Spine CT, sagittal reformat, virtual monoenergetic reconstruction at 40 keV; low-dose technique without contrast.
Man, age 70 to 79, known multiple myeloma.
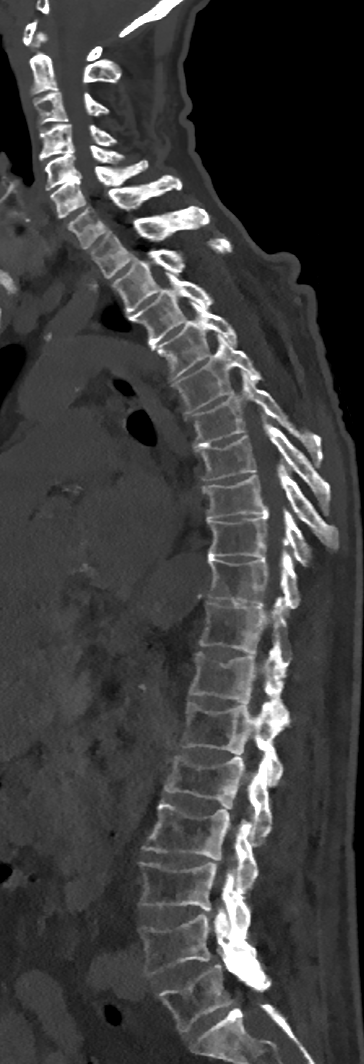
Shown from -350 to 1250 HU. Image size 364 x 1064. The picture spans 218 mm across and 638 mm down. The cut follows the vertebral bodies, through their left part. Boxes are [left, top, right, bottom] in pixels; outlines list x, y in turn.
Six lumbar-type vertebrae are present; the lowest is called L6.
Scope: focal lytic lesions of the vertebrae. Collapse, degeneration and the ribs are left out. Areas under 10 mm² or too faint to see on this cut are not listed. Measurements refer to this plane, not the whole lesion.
Vertebrae in view: C1 to L6.
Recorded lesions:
9 mm focal lytic lesion, at [38, 101, 51, 111]. 10 mm focal lytic lesion, at [52, 164, 60, 179]. Focal lytic lesion, 8 mm, at [75, 219, 87, 231]. Focal lytic lesion, 7 mm, at [89, 212, 97, 222]. Focal lytic lesion, 9 mm, at [99, 242, 110, 253]. 11 mm focal lytic lesion, at [143, 309, 159, 323]. 17 mm focal lytic lesion, at [162, 343, 189, 356]. 8 mm focal lytic lesion, at [223, 492, 230, 504]. Focal lytic lesion, 19 mm, at [216, 564, 239, 591]. 17 mm focal lytic lesion, at [208, 623, 235, 644]. Focal lytic lesion, 12 mm, at [190, 712, 207, 727]. Focal lytic lesion, 14 mm, at [206, 727, 227, 746]. 6 mm focal lytic lesion, at [210, 770, 217, 778]. 12 mm focal lytic lesion, in 2 parts (size of the first), [181, 819, 197, 836] and [202, 826, 207, 832]. 23 mm focal lytic lesion, at [148, 869, 176, 899]. 10 mm focal lytic lesion, at [169, 994, 183, 1008]. Focal lytic lesion, 5 mm, at [195, 984, 202, 991].
Summary: 17 focal lytic lesions. The largest measures 23 mm.